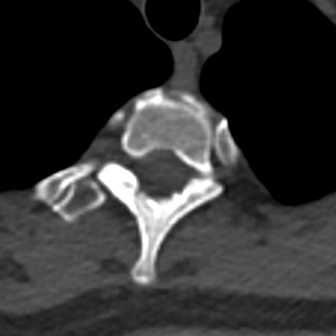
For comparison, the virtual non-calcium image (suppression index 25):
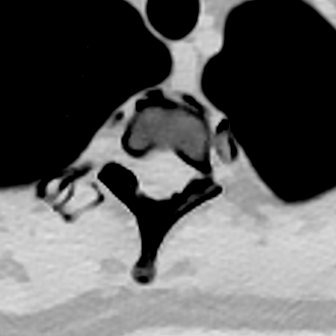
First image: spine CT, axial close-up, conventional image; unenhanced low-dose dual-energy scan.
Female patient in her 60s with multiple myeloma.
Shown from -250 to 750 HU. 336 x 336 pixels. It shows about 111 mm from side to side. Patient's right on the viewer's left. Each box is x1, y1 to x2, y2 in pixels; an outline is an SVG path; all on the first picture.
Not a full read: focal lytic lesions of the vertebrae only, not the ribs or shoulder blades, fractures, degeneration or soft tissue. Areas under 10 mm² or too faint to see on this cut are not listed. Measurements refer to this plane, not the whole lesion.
Thoracic spine.
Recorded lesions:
No focal lytic lesion is marked on this image.